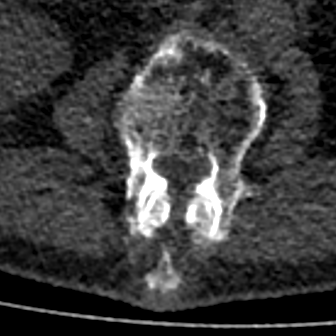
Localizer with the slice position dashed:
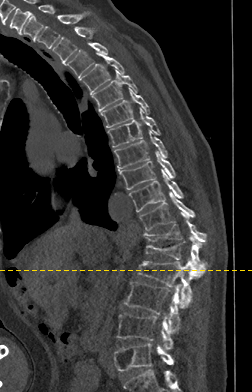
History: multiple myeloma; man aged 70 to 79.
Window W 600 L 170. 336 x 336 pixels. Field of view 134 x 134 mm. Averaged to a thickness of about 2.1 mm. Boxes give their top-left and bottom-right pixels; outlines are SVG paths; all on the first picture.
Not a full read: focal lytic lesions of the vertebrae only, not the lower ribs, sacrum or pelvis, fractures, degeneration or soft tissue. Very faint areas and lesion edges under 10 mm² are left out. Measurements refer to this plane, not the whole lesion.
First image: spine CT, axial close-up, conventional image; unenhanced low-dose dual-energy scan.
The slice cuts parts of L1 and L2.
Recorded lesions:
| Label | Size on this cut | Position |
|---|---|---|
| osteolytic lesion | 0.5 x 0.3 cm | x1=153 y1=68 x2=161 y2=79 |
| osteolytic lesion | 3.0 x 1.5 cm, about -20 HU inside | seen as 2 separate areas, of which the first was measured, outline M239 81L247 82L244 87V97L252 112L247 118L249 125L242 130V140L227 153L219 145L214 135L218 118L216 111L220 107L216 101L236 98L238 96L236 84Z and outline M185 42H188L193 49H202L208 54L220 52L230 65L231 70L217 81L211 74V69L207 67L192 75L207 88L205 98L198 97L193 89L183 92L187 77L172 74L173 68L184 60L182 45Z |